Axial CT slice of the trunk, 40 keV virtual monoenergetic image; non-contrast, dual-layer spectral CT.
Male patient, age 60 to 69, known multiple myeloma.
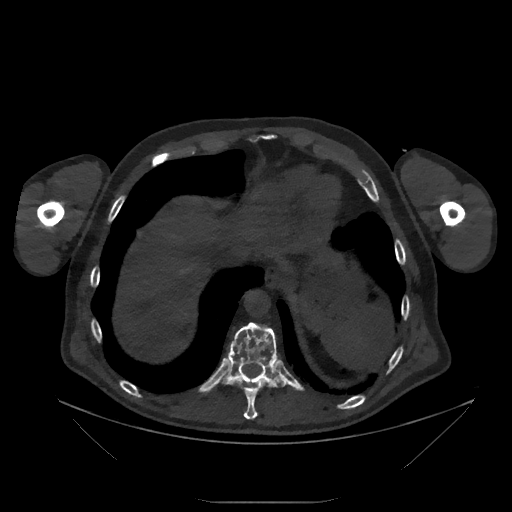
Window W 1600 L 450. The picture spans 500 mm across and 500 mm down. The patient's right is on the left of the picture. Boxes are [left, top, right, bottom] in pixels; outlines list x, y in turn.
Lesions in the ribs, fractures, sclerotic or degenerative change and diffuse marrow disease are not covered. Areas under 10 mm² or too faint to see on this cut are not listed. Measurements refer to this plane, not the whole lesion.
Thoracic spine.
The vertebra's cross-section is at [222, 323, 285, 387].
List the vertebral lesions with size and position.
5.3 x 2.1 cm focal lytic lesion, in 4 parts (size of the first), outline [249, 329, 252, 332, 255, 330, 263, 331, 263, 334, 258, 338, 255, 334, 249, 335, 247, 332, 246, 333, 246, 336, 243, 338, 243, 342, 245, 344, 244, 350, 247, 359, 245, 360, 243, 356, 239, 358, 237, 362, 237, 370, 233, 375, 233, 366, 237, 363, 232, 357, 235, 354, 233, 347, 235, 346, 237, 348, 236, 353, 239, 354, 242, 349, 243, 342, 241, 341, 239, 344, 237, 344, 236, 339, 238, 338, 240, 332, 244, 330, 247, 331], [260, 334, 273, 364], [249, 338, 255, 348] and [259, 342, 263, 345].